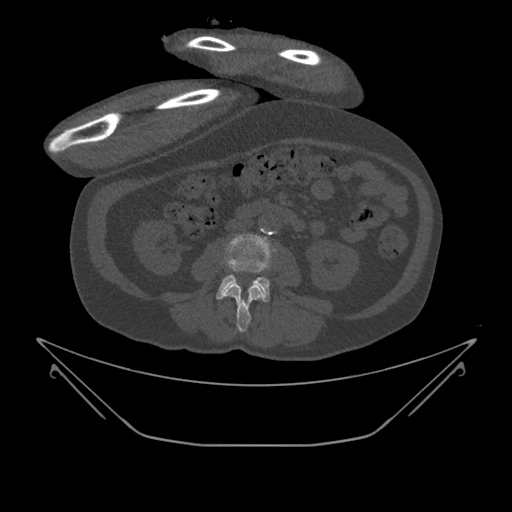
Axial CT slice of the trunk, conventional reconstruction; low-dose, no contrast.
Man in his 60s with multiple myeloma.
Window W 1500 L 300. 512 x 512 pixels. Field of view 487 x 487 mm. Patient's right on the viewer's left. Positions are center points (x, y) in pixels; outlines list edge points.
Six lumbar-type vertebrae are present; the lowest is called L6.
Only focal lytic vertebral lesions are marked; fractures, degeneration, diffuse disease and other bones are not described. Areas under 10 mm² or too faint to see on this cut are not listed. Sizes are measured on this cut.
The slice lies in the lumbar spine.
The slice cuts parts of L3 and L4.
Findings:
No lytic lesion was outlined on this cut.